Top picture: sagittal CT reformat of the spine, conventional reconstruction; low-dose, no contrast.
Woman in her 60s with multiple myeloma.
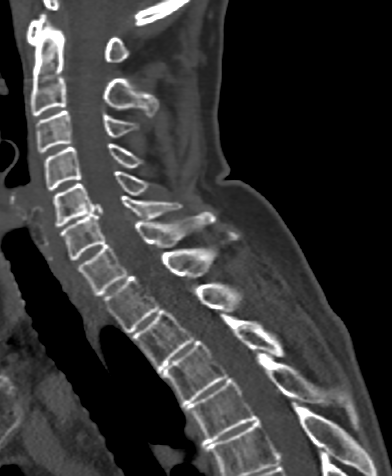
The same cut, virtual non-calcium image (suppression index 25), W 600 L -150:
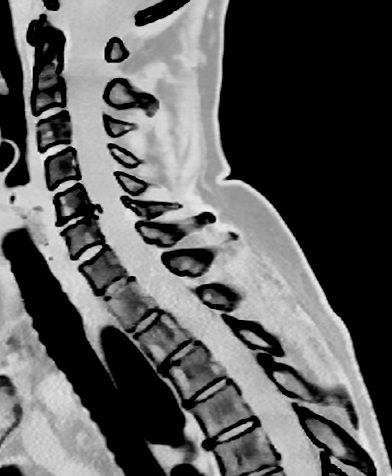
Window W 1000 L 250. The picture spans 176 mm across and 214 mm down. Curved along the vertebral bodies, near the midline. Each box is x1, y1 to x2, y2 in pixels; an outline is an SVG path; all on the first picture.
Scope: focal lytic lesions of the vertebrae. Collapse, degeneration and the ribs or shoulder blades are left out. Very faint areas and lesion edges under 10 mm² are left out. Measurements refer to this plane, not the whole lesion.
Levels shown: C1 to T6.
Levels:
C1: x1=27 y1=14 x2=128 y2=61; C2: x1=31 y1=26 x2=158 y2=116; C3: x1=36 y1=110 x2=137 y2=151; C4: x1=44 y1=144 x2=143 y2=190; C5: x1=53 y1=172 x2=152 y2=225; C6: x1=62 y1=196 x2=180 y2=259; C7: x1=79 y1=212 x2=214 y2=294; T1: x1=105 y1=234 x2=235 y2=332; T2: x1=133 y1=283 x2=239 y2=371; T3: x1=161 y1=315 x2=282 y2=404; T4: x1=187 y1=354 x2=356 y2=442; T5: x1=205 y1=405 x2=375 y2=475; T6: x1=262 y1=453 x2=346 y2=475
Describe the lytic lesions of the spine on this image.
| Label | Size on this cut | Position |
|---|---|---|
| focal lytic lesion | 8 x 6 mm | x1=38 y1=75 x2=55 y2=87 |
| focal lytic lesion | 5 x 4 mm | x1=64 y1=206 x2=73 y2=215 |
| focal lytic lesion | 14 x 6 mm, about 10 HU inside | seen as 2 separate areas, of which the first was measured, x1=144 y1=333 x2=166 y2=362 and x1=161 y1=315 x2=182 y2=340 |
| focal lytic lesion | 16 x 5 mm, about 10 HU inside | x1=174 y1=367 x2=191 y2=398 |
| focal lytic lesion | 11 x 4 mm | x1=245 y1=333 x2=267 y2=345 |
| focal lytic lesion | 14 x 4 mm, about 40 HU inside | x1=200 y1=405 x2=216 y2=434 |